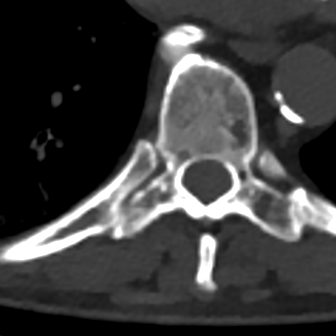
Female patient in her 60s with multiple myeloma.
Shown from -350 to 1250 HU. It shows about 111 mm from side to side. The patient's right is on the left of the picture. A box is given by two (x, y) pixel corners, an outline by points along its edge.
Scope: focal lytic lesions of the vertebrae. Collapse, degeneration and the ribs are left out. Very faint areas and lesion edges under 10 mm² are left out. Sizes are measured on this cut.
Axial CT slice, enlarged on the vertebra, monoenergetic 40 keV image; non-contrast, dual-layer spectral CT.
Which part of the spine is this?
Thoracic spine.
Levels in the slice: T8 and T9.
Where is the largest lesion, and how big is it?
8 mm osteolytic lesion, at (229, 120)-(248, 144).
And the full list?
- 5 mm osteolytic lesion, at (178, 151)-(191, 160).
- 8 mm osteolytic lesion, at (229, 120)-(248, 144).